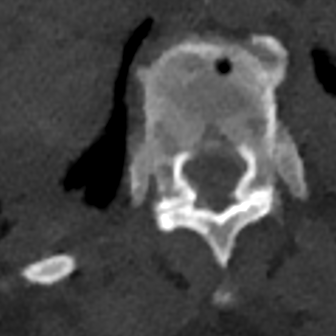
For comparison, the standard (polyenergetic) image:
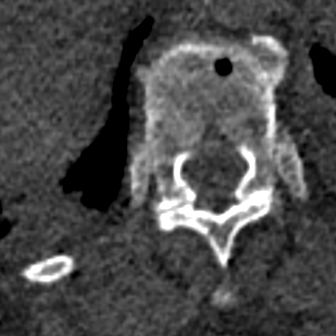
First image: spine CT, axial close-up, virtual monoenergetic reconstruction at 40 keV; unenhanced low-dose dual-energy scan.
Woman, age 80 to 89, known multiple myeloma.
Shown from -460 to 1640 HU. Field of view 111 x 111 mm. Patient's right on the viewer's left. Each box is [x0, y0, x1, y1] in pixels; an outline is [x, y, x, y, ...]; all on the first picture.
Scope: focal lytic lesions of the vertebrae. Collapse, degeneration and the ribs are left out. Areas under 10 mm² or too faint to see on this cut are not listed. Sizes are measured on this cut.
Region: thoracic spine.
The vertebra's cross-section is at [137, 36, 285, 213].
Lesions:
No lytic lesion is recorded on this cut.